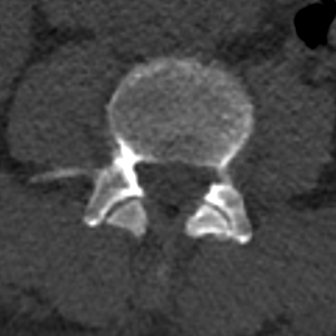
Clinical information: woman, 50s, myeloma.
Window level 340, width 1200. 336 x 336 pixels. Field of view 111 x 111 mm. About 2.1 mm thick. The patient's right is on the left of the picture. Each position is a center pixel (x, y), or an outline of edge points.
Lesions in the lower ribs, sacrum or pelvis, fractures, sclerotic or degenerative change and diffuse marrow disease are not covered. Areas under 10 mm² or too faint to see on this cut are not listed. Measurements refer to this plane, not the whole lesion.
Spine CT, axial close-up, conventional reconstruction; non-contrast, dual-layer spectral CT.
The slice lies in the lumbar spine.
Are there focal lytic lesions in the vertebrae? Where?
No lytic lesion is recorded on this cut.